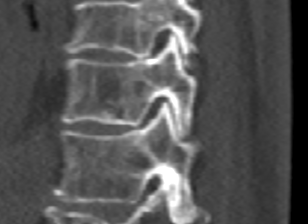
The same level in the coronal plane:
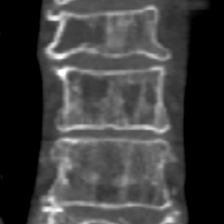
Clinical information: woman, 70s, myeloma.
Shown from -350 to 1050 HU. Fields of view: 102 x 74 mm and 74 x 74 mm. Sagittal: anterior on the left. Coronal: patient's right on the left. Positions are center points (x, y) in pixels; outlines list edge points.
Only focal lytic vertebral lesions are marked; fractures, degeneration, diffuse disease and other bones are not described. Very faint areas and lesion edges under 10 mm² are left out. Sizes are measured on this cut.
Spine CT, one level in sagittal and coronal reformats, standard (polyenergetic) image; low-dose, no contrast.
The pictures show the thoracic spine.
Centered on T9. Neighbors in view: T8, T10 and T11.
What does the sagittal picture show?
Focal lytic lesion, 10 mm, at center (101, 32).
Focal lytic lesion, 6 mm, at center (129, 38).
Focal lytic lesion, 15 mm, at center (111, 96).
Focal lytic lesion, 6 mm, at center (139, 88).
Focal lytic lesion, 6 mm, at center (139, 160).
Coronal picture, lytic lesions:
Focal lytic lesion, 19 mm, at center (79, 35).
Focal lytic lesion, 9 mm, at center (135, 29).
Focal lytic lesion, 16 mm, outline (72, 72) (106, 78) (106, 95) (93, 100) (91, 104) (97, 109) (96, 113) (84, 110) (86, 101) (81, 97) (81, 82) (78, 78) (69, 79) (69, 74).
Focal lytic lesion, 11 mm, seen as 3 separate areas, of which the first was measured, center (130, 100), center (150, 94) and center (146, 117).
Focal lytic lesion, 19 mm, seen as 2 separate areas, of which the first was measured, outline (108, 145) (112, 145) (118, 153) (121, 169) (109, 179) (109, 184) (115, 188) (112, 199) (100, 200) (96, 197) (95, 190) (101, 183) (107, 166) (104, 155) and center (84, 157).
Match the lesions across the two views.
Sagittal center (101, 32) matches coronal center (135, 29); AP 9 mm, transverse 5 mm, craniocaudal 8 mm.